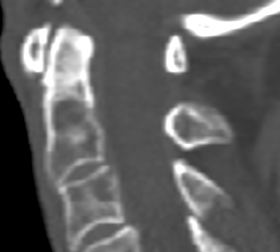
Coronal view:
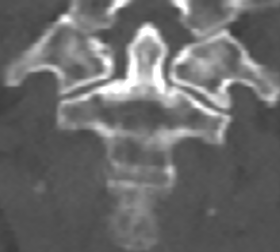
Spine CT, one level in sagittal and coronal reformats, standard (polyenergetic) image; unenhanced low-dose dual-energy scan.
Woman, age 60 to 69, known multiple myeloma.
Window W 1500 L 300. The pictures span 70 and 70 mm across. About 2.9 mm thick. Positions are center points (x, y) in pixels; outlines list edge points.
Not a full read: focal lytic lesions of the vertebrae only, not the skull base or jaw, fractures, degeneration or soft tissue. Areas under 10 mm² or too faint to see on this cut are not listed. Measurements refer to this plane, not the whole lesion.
Region: cervical spine.
The pictures are centered on C2. Neighbors in view: C1, C3 and C4.
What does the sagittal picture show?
- 8 mm lytic lesion, at center (68, 114).
- 6 mm lytic lesion, at center (102, 190).
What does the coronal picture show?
- 18 mm lytic lesion, at center (135, 114).
- 5 mm lytic lesion, at center (133, 151).
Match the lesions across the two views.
Sagittal center (68, 114) matches coronal center (135, 114); AP 7 mm, transverse 18 mm, craniocaudal 7 mm.